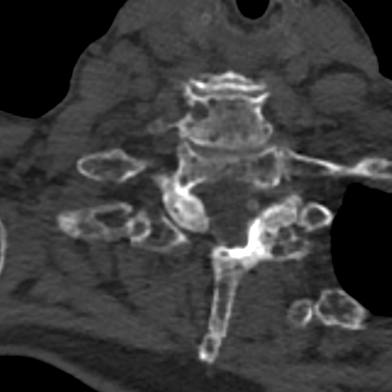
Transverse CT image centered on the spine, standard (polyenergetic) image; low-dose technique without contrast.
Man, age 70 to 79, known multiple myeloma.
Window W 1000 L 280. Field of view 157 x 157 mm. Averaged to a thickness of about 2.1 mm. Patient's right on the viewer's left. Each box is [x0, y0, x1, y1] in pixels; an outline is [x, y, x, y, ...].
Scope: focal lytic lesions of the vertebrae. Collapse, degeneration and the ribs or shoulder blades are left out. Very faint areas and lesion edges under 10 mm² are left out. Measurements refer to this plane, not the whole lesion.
Cervical and thoracic spine.
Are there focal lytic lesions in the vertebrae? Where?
- 8 x 7 mm focal lytic lesion, at [189, 103, 208, 119].
- 8 x 6 mm focal lytic lesion, at [256, 154, 274, 170].